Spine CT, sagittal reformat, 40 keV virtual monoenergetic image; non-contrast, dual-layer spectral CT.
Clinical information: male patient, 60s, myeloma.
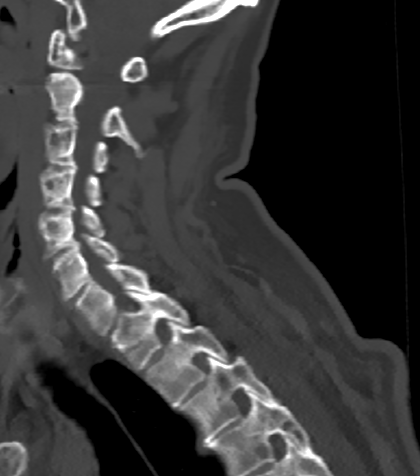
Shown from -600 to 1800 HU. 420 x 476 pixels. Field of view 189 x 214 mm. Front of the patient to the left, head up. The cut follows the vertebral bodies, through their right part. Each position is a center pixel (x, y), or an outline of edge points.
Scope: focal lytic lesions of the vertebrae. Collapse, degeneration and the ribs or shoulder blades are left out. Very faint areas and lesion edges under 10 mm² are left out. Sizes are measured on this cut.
The image shows C1 to T5.
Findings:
4 x 3 mm focal lytic lesion, at center (51, 226).
6 x 5 mm focal lytic lesion, at center (260, 451).